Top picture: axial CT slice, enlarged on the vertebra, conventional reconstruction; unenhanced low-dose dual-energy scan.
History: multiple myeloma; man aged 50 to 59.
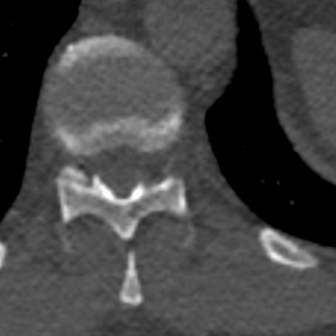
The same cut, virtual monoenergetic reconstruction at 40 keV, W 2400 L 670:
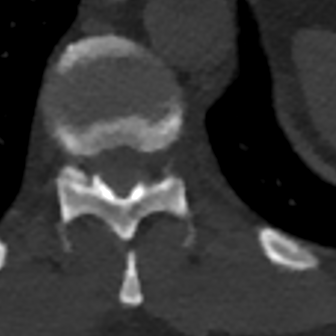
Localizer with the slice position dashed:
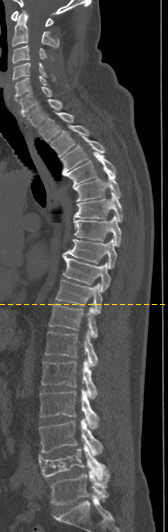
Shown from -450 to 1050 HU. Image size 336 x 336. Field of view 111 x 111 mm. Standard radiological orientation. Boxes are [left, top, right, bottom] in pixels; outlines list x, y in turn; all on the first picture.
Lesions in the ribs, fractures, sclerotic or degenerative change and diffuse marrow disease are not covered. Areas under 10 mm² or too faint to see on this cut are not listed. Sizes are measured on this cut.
Levels in the slice: T9, T10 and T11.
Vertebra: [55, 110, 187, 239].
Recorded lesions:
No lytic lesion is recorded on this cut.